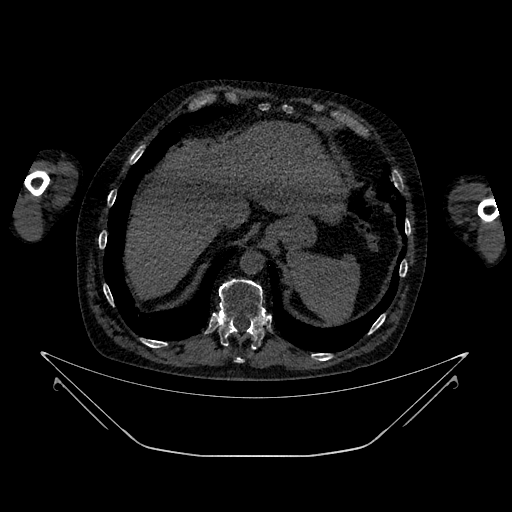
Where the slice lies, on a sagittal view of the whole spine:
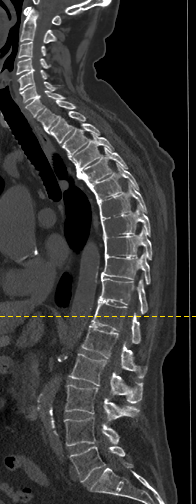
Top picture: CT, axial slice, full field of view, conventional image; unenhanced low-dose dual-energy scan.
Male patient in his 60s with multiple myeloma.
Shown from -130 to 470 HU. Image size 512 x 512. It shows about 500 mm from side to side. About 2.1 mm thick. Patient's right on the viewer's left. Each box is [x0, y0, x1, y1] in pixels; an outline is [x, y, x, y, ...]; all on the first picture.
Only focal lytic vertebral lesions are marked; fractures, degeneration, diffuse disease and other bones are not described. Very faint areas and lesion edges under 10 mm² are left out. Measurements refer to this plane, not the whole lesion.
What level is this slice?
Levels in the slice: T11 and T12.
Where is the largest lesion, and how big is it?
- Lytic lesion, 42 by 31 mm, outline [241, 282, 251, 285, 253, 288, 254, 287, 254, 294, 260, 296, 259, 302, 257, 300, 255, 301, 257, 315, 255, 315, 254, 306, 253, 312, 241, 314, 240, 310, 242, 309, 242, 306, 238, 302, 237, 303, 236, 300, 234, 303, 231, 303, 232, 309, 228, 309, 229, 305, 224, 300, 226, 293, 225, 292, 223, 294, 223, 290, 224, 289, 226, 291, 234, 283]; mean about 20 HU.